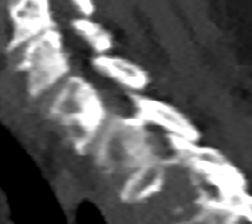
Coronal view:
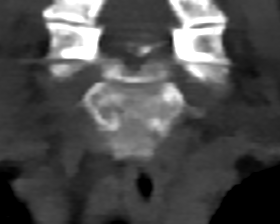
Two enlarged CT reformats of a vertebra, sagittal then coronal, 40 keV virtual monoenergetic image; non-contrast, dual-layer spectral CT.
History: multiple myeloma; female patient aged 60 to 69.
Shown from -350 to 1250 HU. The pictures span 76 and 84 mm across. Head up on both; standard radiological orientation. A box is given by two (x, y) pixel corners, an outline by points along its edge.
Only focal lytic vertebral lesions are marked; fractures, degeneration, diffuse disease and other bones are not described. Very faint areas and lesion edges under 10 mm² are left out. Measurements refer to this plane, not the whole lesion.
Region: cervical and thoracic spine.
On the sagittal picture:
- Focal osteolytic lesion, 5 mm, at (63, 99)-(77, 112).
- Focal osteolytic lesion, 5 mm, at (73, 123)-(83, 138).
- Focal osteolytic lesion, 16 mm, at (104, 137)-(127, 188).
- Focal osteolytic lesion, 16 mm, at (148, 164)-(195, 212).
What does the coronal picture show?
- Focal osteolytic lesion, 5 mm, at (128, 57)-(142, 70).